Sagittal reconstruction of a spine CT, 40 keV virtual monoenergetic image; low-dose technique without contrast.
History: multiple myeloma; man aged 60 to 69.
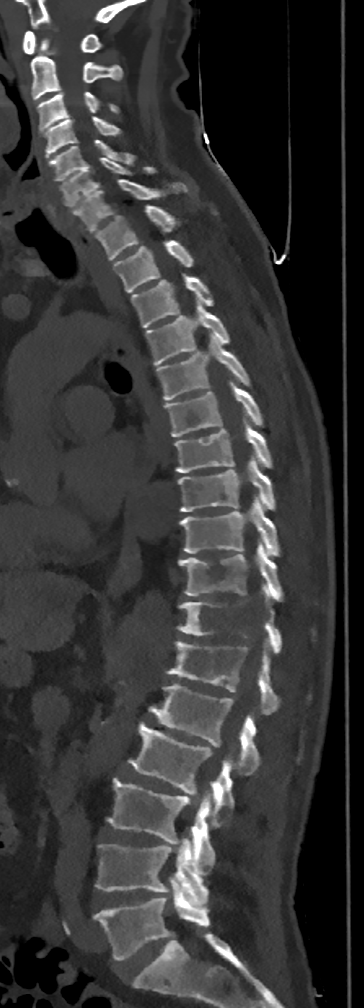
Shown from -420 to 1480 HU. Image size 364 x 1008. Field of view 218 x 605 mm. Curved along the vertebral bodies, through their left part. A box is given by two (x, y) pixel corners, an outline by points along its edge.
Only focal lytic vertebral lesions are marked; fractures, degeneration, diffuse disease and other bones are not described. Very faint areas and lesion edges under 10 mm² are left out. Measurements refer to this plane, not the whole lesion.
Vertebrae in view: C1 to L5.
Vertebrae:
C1: (23, 31)-(100, 54); C2: (31, 57)-(121, 99); C3: (37, 92)-(118, 130); C4: (46, 117)-(118, 154); C5: (49, 140)-(134, 180); C6: (61, 158)-(154, 206); C7: (74, 179)-(186, 230); T1: (96, 206)-(176, 259); T2: (113, 240)-(191, 291); T3: (131, 276)-(213, 326); T4: (145, 306)-(229, 364); T5: (157, 336)-(250, 400); T6: (166, 384)-(261, 437); T7: (175, 426)-(271, 472); T8: (178, 458)-(274, 512); T9: (180, 499)-(278, 555); T10: (178, 544)-(282, 600); T11: (177, 586)-(281, 652); T12: (167, 642)-(278, 713); L1: (150, 686)-(260, 774); L2: (129, 724)-(234, 825); L3: (107, 779)-(214, 874); L4: (95, 840)-(208, 905); L5: (93, 880)-(209, 959)
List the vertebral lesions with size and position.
Focal osteolytic lesion, 14 x 10 mm, at (183, 408)-(201, 427).
Focal osteolytic lesion, 4 x 4 mm, at (220, 494)-(226, 500).
Focal osteolytic lesion, 14 x 11 mm, at (206, 562)-(226, 583).
Focal osteolytic lesion, 28 x 17 mm, outline (229, 604) (242, 608) (241, 629) (227, 631) (202, 630) (199, 616) (203, 605) (210, 608) (222, 608).
Focal osteolytic lesion, 18 x 14 mm, at (183, 649)-(208, 676).
Focal osteolytic lesion, 5 x 3 mm, at (175, 758)-(182, 762).